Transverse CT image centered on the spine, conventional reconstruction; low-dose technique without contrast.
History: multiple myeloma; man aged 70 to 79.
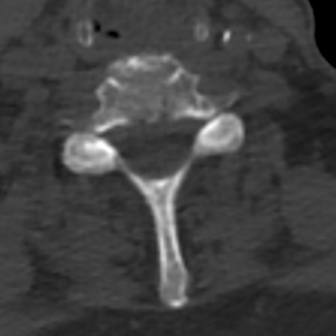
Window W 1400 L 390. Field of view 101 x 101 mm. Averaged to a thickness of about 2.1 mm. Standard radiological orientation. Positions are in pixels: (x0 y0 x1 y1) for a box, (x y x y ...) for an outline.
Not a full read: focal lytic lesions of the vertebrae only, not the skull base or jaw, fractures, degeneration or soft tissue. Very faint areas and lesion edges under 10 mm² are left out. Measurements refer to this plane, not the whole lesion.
Region: cervical spine.
Levels in the slice: C5, C6 and C7.
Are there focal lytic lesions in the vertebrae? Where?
No lytic lesion was outlined on this cut.